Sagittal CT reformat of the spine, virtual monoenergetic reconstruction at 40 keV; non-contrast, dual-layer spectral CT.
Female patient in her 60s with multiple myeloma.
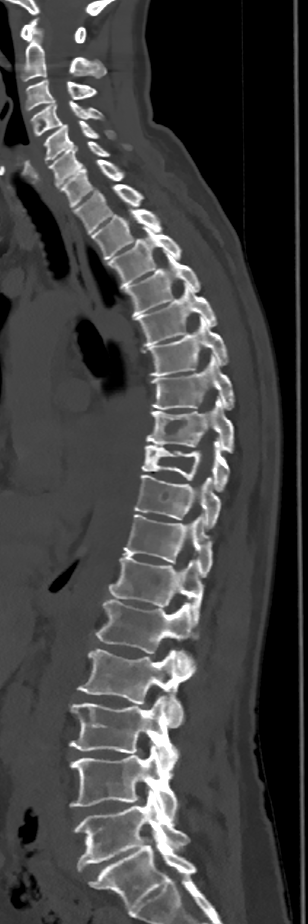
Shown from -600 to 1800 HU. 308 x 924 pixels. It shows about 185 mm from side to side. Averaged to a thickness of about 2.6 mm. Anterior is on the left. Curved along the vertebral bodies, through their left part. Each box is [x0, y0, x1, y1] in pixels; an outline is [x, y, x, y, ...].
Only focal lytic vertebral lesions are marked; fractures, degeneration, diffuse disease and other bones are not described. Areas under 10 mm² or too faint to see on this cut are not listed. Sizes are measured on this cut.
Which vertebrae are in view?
Vertebrae in view: C1 to L5.
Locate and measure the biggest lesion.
Osteolytic lesion, 21 x 9 mm, at [158, 457, 192, 472].
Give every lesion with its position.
Osteolytic lesion, 6 x 4 mm, at [39, 119, 45, 128].
Osteolytic lesion, 14 x 9 mm, at [164, 419, 184, 434].
Osteolytic lesion, 21 x 9 mm, at [158, 457, 192, 472].
Osteolytic lesion, 6 x 4 mm, at [161, 492, 168, 500].
Osteolytic lesion, 9 x 5 mm, at [79, 708, 89, 721].